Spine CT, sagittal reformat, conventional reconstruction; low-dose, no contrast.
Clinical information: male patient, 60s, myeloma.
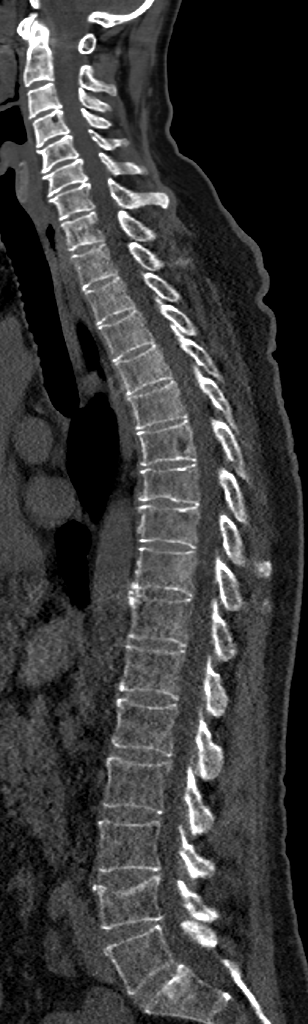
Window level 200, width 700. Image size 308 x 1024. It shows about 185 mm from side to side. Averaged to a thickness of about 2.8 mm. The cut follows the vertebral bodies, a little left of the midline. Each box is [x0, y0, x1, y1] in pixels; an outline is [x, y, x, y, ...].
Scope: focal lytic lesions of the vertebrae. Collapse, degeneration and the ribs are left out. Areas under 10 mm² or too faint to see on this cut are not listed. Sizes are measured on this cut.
Vertebrae in view: C1 to L5.
Lesions:
Lytic lesion, 5 x 3 mm, at [52, 115, 57, 122]. 6 x 5 mm lytic lesion, at [56, 179, 65, 186]. Lytic lesion, 9 x 3 mm, at [129, 371, 137, 382]. Lytic lesion, 9 x 5 mm, at [178, 438, 186, 451]. Lytic lesion, 6 x 4 mm, at [137, 617, 144, 625]. 6 x 4 mm lytic lesion, at [127, 707, 136, 715]. 14 x 10 mm lytic lesion, at [135, 892, 154, 910]; mean about 10 HU. 16 x 10 mm lytic lesion, at [146, 941, 167, 964]; mean about 30 HU.
Total: eight lytic lesions. The largest measures 16 x 10 mm.